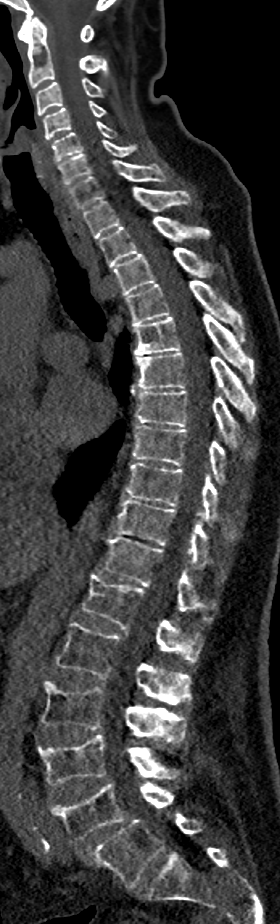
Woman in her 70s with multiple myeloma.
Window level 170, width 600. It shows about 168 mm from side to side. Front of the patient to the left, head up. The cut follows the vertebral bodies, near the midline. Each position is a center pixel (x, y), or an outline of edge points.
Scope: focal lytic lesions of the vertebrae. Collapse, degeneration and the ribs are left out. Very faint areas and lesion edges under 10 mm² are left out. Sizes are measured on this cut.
Sagittal reconstruction of a spine CT, conventional image; low-dose technique without contrast.
Levels shown: C1 to L5.
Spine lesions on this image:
1.3 x 0.8 cm focal lytic lesion, at center (39, 56); about 30 HU inside. 0.9 x 0.4 cm focal lytic lesion, at center (108, 251). 0.8 x 0.6 cm focal lytic lesion, at center (157, 306). 1.8 x 1.1 cm focal lytic lesion, outline (161, 326) (164, 326) (170, 334) (167, 337) (166, 343) (161, 343) (158, 341) (144, 342) (142, 330) (149, 327) (154, 327) (159, 339) (163, 340) (164, 336) (161, 334); about 50 HU inside. 0.9 x 0.5 cm focal lytic lesion, at center (149, 477). Focal lytic lesion, 1.0 x 0.5 cm, at center (57, 697). 1.2 x 0.9 cm focal lytic lesion, at center (102, 802); about -20 HU inside. Focal lytic lesion, 1.2 x 0.9 cm, at center (139, 838); about -20 HU inside.
In all, eight focal lytic lesions on this image. Largest: 1.8 x 1.1 cm.